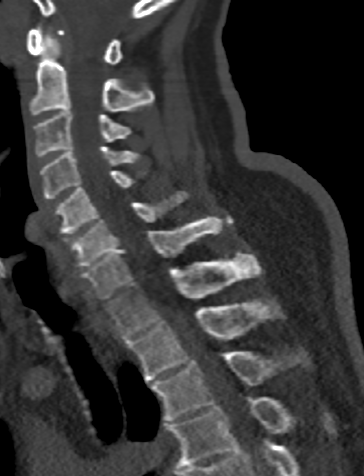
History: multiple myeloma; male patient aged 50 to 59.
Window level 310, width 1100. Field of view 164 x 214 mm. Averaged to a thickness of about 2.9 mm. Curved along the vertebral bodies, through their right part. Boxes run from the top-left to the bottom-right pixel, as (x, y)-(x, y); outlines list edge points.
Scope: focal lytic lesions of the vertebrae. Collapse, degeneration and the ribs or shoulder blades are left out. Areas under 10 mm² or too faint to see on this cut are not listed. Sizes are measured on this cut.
Sagittal CT reformat of the spine, conventional image; low-dose technique without contrast.
The image shows C1 to T5.
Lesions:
6 by 4 mm focal lytic lesion, at (55, 118)-(65, 130).